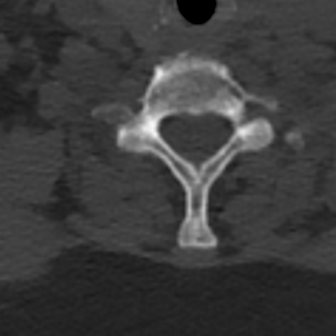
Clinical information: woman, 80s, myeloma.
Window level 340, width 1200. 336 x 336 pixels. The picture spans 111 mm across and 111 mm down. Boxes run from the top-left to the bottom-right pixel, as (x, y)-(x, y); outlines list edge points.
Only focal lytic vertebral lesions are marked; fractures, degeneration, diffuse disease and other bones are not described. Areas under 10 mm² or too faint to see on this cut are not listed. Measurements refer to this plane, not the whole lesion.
Axial CT slice, enlarged on the vertebra, 80 keV virtual monoenergetic image; low-dose, no contrast.
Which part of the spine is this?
Cervical spine.
Vertebra: (93, 59)-(278, 248).
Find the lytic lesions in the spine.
No lytic lesion is recorded on this cut.